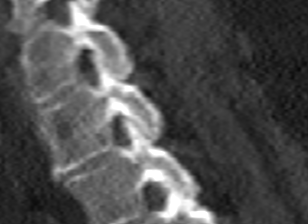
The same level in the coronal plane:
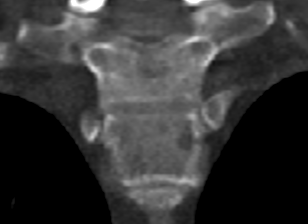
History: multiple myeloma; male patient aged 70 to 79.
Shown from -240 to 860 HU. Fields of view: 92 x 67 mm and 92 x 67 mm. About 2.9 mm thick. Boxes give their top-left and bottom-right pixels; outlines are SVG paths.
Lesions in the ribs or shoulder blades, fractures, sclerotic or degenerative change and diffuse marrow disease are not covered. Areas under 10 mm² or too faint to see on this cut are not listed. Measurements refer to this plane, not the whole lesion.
Sagittal and coronal CT close-ups of one vertebra, monoenergetic 80 keV image; low-dose, no contrast.
The pictures show the cervical and thoracic spine.
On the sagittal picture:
- Focal lytic lesion, 0.8 x 0.5 cm, at x1=54 y1=114 x2=72 y2=138.
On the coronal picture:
Focal lytic lesion, 0.4 x 0.3 cm, at x1=130 y1=156 x2=143 y2=165.
Focal lytic lesion, 0.7 x 0.5 cm, at x1=179 y1=127 x2=194 y2=149.
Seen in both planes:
Sagittal x1=54 y1=114 x2=72 y2=138 matches coronal x1=179 y1=127 x2=194 y2=149; AP 6 mm, transverse 5 mm, craniocaudal 7 mm.